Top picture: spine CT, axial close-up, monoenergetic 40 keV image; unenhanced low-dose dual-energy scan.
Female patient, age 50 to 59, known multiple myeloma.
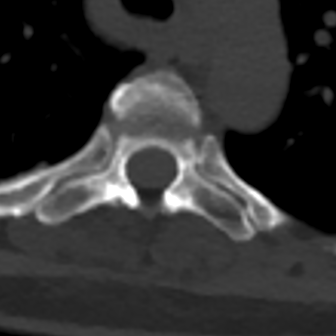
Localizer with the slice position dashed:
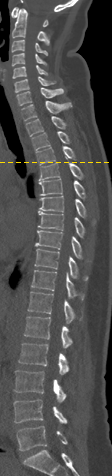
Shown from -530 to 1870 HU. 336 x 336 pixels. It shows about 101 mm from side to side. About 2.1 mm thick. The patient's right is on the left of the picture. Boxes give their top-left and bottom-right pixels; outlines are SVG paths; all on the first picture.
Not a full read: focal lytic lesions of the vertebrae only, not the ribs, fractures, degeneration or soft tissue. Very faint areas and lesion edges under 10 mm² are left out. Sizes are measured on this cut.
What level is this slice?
Levels in the slice: T4 and T5.
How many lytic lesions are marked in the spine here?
No lytic lesion was outlined on this cut.